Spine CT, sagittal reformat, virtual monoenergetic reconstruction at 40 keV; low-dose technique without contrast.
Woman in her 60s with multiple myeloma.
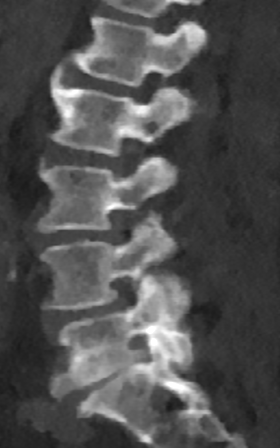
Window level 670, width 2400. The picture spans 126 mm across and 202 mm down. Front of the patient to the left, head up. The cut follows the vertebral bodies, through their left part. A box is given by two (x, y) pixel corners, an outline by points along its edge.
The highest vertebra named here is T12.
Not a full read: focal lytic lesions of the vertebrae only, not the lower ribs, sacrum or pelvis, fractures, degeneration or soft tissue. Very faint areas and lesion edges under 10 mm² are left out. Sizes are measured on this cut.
Levels shown: T12 to L5.
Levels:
T12: (101, 0)-(204, 35); L1: (70, 16)-(204, 86); L2: (51, 69)-(186, 156); L3: (38, 157)-(171, 231); L4: (40, 214)-(180, 307); L5: (57, 276)-(193, 386)
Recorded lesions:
| Finding | Size | Location |
|---|---|---|
| osteolytic lesion | 9 by 7 mm | (101, 103)-(117, 119) |